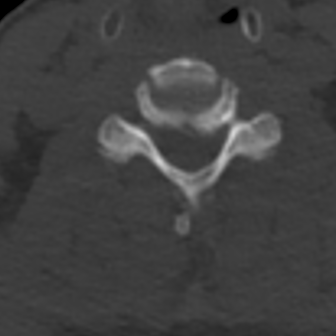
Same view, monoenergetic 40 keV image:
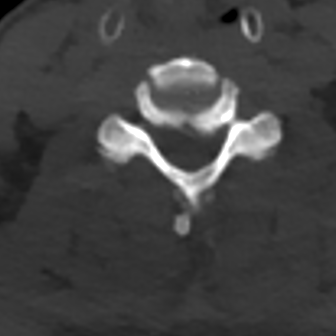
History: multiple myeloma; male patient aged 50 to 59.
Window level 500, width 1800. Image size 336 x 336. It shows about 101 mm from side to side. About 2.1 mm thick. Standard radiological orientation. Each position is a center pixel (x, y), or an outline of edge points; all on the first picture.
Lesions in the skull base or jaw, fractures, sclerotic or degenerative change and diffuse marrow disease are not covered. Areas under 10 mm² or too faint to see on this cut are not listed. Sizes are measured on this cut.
First image: axial CT slice, enlarged on the vertebra, monoenergetic 80 keV image; low-dose technique without contrast.
Region: cervical spine.
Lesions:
No focal lytic lesion is marked on this image.